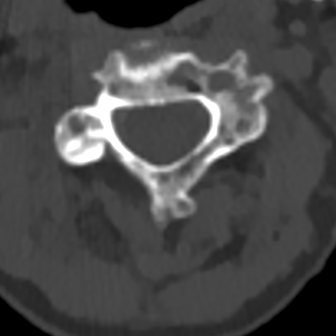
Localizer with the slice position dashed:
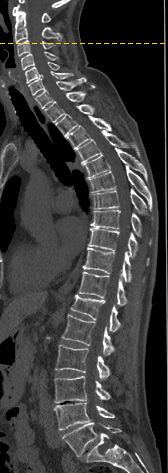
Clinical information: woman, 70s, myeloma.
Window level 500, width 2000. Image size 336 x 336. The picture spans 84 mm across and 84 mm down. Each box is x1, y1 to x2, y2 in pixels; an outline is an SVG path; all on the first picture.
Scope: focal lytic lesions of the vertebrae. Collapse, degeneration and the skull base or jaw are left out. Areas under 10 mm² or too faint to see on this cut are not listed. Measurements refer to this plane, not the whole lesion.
Top picture: spine CT, axial close-up, 40 keV virtual monoenergetic image; low-dose technique without contrast.
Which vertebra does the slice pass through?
The slice cuts parts of C2 and C3.
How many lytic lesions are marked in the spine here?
One lytic lesion.
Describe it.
- 9 x 7 mm lytic lesion, at x1=167 y1=63 x2=199 y2=92.